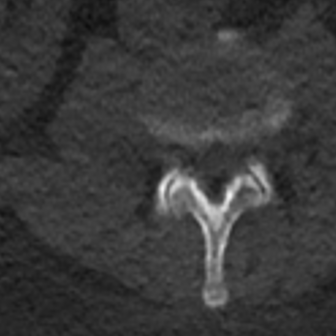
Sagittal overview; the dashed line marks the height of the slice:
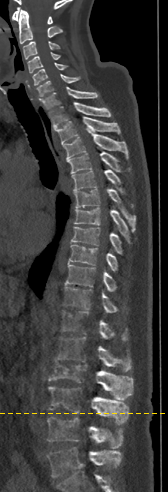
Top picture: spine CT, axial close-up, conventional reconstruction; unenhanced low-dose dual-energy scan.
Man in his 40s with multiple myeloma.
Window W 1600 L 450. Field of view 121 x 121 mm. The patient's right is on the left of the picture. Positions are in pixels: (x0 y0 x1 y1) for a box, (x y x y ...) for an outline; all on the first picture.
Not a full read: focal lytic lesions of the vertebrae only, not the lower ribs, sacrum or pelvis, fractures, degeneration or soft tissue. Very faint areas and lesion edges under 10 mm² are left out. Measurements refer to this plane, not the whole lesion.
Levels in the slice: L3 and L4.
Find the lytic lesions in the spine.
No lytic lesion is recorded on this cut.